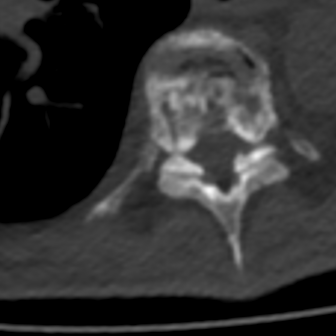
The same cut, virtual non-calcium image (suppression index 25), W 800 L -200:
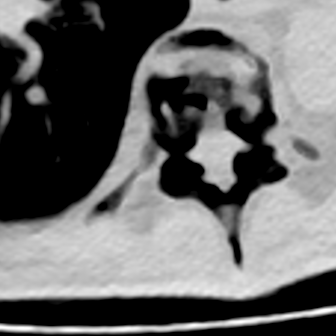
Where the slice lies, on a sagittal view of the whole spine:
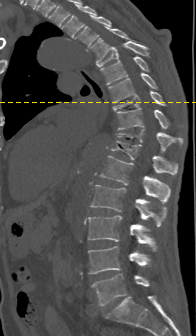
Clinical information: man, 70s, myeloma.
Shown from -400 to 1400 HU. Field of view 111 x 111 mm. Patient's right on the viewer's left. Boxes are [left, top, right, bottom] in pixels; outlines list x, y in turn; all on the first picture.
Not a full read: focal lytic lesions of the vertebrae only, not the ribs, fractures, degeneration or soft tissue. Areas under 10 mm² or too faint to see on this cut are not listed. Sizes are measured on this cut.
First image: spine CT, axial close-up, conventional image; low-dose technique without contrast.
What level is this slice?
The slice cuts parts of T8, T9 and T10.
The vertebra's cross-section is at [145, 67, 289, 263].
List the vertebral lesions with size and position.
Focal osteolytic lesion, 7 x 5 mm, at [238, 95, 257, 112].